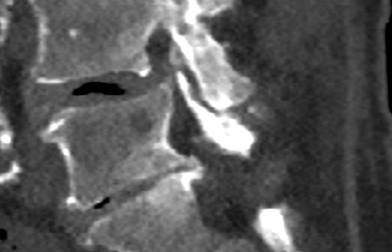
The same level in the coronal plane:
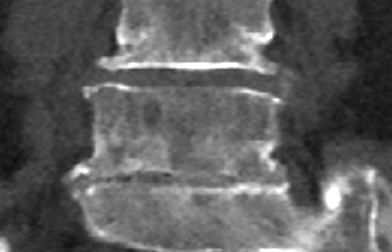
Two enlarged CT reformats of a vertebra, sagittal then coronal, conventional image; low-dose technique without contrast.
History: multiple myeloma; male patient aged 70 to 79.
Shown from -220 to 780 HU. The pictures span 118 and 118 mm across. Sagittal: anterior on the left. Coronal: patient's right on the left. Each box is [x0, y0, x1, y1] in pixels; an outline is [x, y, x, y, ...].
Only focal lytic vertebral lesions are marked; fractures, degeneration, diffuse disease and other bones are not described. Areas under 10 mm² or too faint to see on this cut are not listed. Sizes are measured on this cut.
Region: lumbar spine.
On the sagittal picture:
8 by 6 mm focal lytic lesion, outline [137, 109, 143, 109, 144, 116, 150, 120, 150, 129, 146, 132, 138, 132, 130, 124, 130, 117].
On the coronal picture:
8 by 5 mm focal lytic lesion, outline [149, 101, 156, 101, 160, 109, 160, 117, 151, 125, 147, 125, 143, 120, 143, 106].
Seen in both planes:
The lesion at [130, 109, 150, 132] (sagittal) is the one at [143, 101, 160, 125] (coronal): 6 mm front to back, 5 mm side to side, 7 mm tall.